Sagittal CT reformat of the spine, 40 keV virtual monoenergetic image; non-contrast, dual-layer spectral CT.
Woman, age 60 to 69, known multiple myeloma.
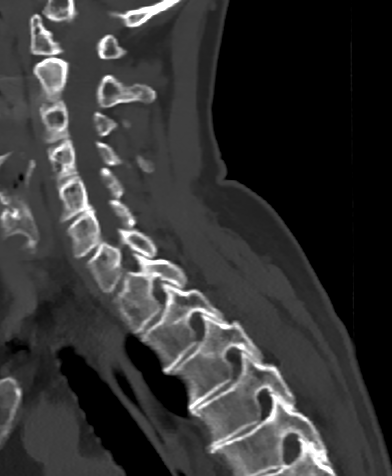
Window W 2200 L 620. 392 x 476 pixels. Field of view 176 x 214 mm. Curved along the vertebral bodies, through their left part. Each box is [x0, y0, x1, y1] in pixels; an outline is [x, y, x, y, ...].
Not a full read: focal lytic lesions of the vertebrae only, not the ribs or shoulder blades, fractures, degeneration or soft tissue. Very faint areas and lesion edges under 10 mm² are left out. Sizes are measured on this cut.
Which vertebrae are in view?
The image shows C1 to T6.
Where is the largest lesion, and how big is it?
Focal osteolytic lesion, 11 mm, at [161, 336, 180, 356].
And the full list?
Focal osteolytic lesion, 5 mm, at [105, 84, 114, 93].
Focal osteolytic lesion, 7 mm, at [49, 112, 63, 122].
Focal osteolytic lesion, 8 mm, at [129, 307, 141, 324].
Focal osteolytic lesion, 11 mm, at [161, 336, 180, 356].